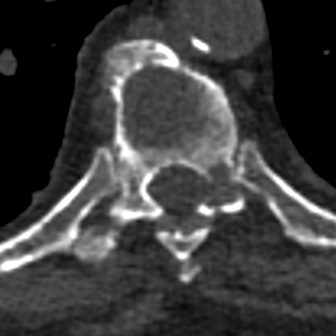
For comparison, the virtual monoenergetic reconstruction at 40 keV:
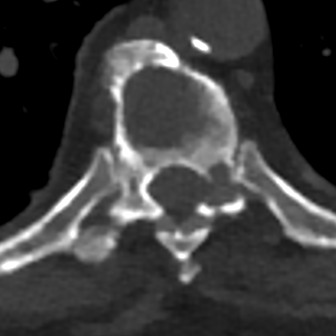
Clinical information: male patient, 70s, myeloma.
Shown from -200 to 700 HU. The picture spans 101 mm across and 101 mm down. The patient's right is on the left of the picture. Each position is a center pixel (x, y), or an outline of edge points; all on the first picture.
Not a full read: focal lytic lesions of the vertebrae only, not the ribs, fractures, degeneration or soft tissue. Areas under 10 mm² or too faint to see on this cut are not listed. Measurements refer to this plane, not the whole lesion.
First image: spine CT, axial close-up, conventional image; low-dose, no contrast.
Thoracic spine.
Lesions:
| Label | Size on this cut | Position |
|---|---|---|
| lytic lesion | 29 x 24 mm | outline (145, 66) (163, 66) (186, 76) (197, 93) (197, 112) (213, 122) (200, 133) (186, 131) (180, 146) (134, 146) (123, 121) (123, 88) |
| lytic lesion | 7 x 5 mm | center (217, 174) |